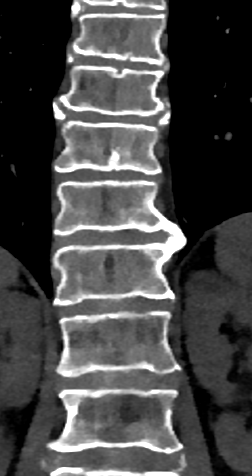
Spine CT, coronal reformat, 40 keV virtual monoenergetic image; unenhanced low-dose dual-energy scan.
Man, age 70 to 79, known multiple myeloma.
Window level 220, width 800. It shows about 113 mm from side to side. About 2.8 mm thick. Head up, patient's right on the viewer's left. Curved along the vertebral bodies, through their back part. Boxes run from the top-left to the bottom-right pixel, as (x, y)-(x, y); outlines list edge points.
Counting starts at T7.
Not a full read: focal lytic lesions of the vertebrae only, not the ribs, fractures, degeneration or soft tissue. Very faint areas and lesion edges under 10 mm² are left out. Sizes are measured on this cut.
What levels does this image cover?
The image shows T7 to L3.
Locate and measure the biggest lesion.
Osteolytic lesion, 9 x 6 mm, at (120, 409)-(139, 422).